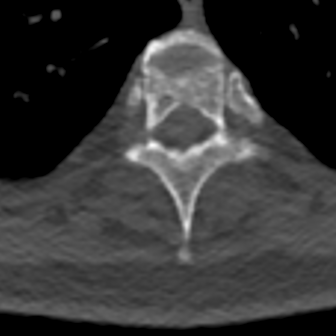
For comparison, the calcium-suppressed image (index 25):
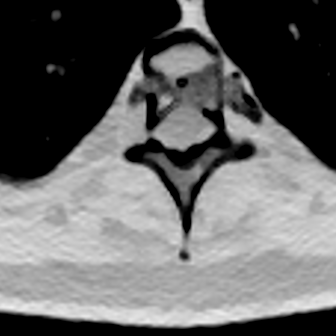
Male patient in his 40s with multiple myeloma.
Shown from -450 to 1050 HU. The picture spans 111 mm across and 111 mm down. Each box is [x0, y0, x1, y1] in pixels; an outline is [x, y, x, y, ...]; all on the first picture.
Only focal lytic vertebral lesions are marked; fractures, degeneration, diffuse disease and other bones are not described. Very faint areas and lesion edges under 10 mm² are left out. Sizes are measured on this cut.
Top picture: spine CT, axial close-up, conventional image; non-contrast, dual-layer spectral CT.
Region: thoracic spine.
Spine lesions on this image:
- 5 mm focal osteolytic lesion, at [159, 96, 169, 110].